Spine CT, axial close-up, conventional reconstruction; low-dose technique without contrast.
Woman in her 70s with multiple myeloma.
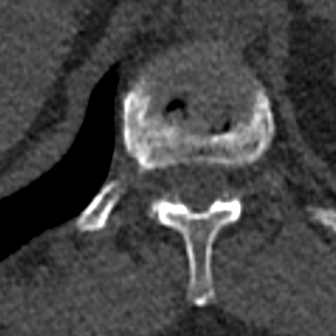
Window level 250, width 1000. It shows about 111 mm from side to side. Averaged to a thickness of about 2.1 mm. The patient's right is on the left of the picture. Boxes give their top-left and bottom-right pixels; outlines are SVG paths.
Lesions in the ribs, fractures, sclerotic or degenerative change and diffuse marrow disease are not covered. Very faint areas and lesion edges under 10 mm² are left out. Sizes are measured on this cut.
Region: thoracic spine.
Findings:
No lytic lesion is recorded on this cut.